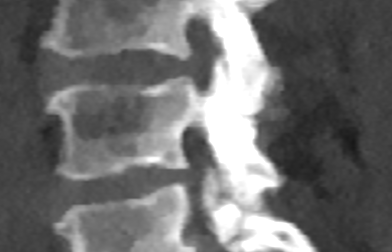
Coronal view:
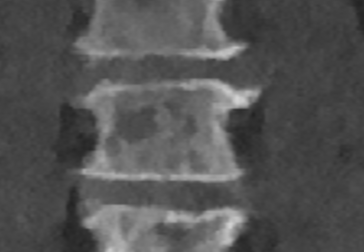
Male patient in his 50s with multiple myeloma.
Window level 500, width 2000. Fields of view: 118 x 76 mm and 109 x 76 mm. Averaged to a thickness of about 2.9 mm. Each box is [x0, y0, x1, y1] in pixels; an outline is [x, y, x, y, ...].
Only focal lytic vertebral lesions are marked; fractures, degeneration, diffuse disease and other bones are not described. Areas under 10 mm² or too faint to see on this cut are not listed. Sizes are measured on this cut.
Sagittal and coronal CT close-ups of one vertebra, virtual monoenergetic reconstruction at 40 keV; non-contrast, dual-layer spectral CT.
The pictures show the lumbar spine.
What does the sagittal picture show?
Focal osteolytic lesion, partly visible, at [104, 0, 127, 17].
Focal osteolytic lesion, 20 x 10 mm, at [72, 107, 138, 139].
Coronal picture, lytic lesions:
- Focal osteolytic lesion, 19 x 13 mm, at [105, 107, 157, 156].
- Focal osteolytic lesion, 6 x 4 mm, at [184, 115, 198, 133].
- Focal osteolytic lesion, partly visible, at [148, 223, 192, 251].
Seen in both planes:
The lesion at [72, 107, 138, 139] (sagittal) is the one at [105, 107, 157, 156] (coronal): 20 mm front to back, 16 mm side to side, 15 mm tall.